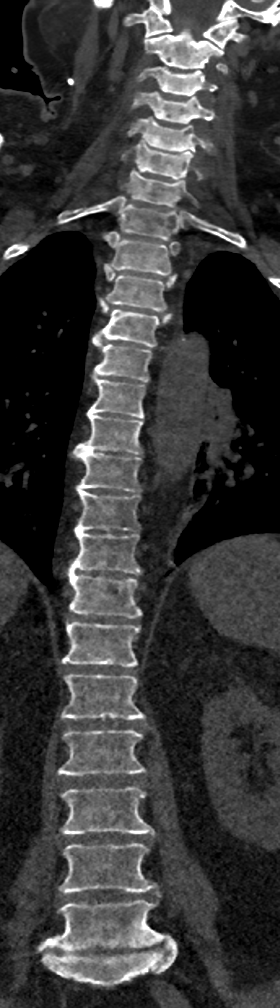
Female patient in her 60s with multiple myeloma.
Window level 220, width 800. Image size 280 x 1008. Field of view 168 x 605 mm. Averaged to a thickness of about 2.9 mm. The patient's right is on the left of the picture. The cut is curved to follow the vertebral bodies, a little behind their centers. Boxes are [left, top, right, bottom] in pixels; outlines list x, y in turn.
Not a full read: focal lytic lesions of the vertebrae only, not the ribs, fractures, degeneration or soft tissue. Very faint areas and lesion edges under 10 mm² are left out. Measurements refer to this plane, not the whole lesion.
Coronal CT reformat of the spine, conventional reconstruction; low-dose, no contrast.
Levels shown: C1 to L5.
Spine lesions on this image:
6 x 3 mm focal lytic lesion, at [184, 129, 192, 134]. 6 x 5 mm focal lytic lesion, at [151, 155, 160, 162]. Focal lytic lesion, 7 x 4 mm, at [151, 187, 159, 195]. Focal lytic lesion, 10 x 5 mm, in 2 parts (size of the first), [168, 216, 175, 231] and [155, 217, 163, 225]. 8 x 6 mm focal lytic lesion, at [123, 467, 132, 476]. 4 x 3 mm focal lytic lesion, at [120, 521, 126, 526]. 5 x 3 mm focal lytic lesion, at [86, 538, 93, 542]. 5 x 3 mm focal lytic lesion, at [127, 546, 131, 553]. 7 x 6 mm focal lytic lesion, at [107, 584, 118, 593]. Focal lytic lesion, 5 x 3 mm, at [119, 653, 126, 657]. Focal lytic lesion, 7 x 4 mm, at [119, 737, 125, 748]. Focal lytic lesion, 5 x 2 mm, at [75, 856, 82, 861]. 8 x 6 mm focal lytic lesion, at [119, 916, 131, 926].
In all, 13 focal lytic lesions on this image. Largest: 10 x 5 mm.